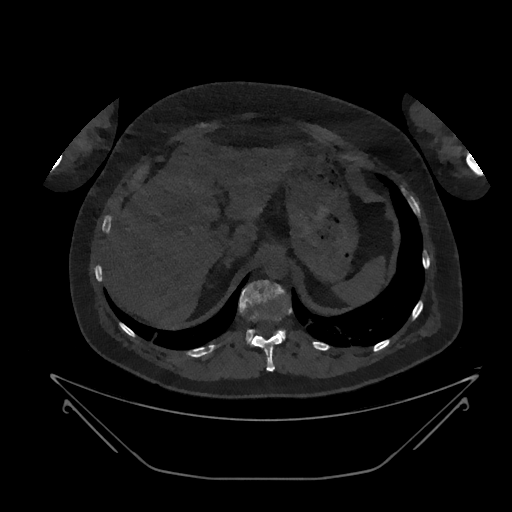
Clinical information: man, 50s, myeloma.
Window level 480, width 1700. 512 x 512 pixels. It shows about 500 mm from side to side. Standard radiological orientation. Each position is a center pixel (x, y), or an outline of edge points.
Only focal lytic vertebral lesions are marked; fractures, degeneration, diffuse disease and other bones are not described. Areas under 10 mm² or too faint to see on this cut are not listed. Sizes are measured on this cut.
Transverse CT image of the body, 40 keV virtual monoenergetic image; low-dose technique without contrast.
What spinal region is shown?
The slice lies in the thoracic and lumbar spine.
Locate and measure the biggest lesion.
No lytic lesion is recorded on this cut.